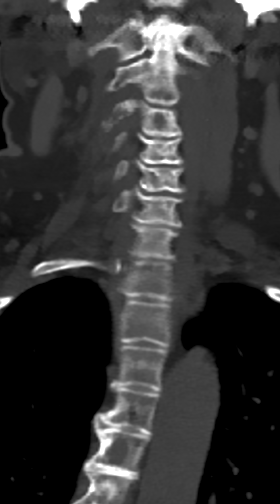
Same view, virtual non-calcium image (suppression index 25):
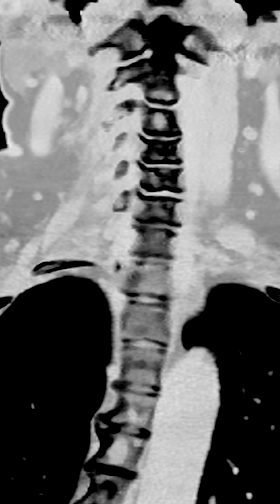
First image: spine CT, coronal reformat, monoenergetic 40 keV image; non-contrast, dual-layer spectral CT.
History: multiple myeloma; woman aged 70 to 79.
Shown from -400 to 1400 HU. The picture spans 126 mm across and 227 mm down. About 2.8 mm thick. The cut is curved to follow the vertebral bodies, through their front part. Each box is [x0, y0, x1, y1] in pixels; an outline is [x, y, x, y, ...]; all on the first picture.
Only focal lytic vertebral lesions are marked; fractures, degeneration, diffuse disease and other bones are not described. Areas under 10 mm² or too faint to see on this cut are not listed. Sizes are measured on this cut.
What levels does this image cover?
The image shows C1 to T6.
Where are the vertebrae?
C1: [105, 19, 214, 61]; C2: [108, 28, 178, 104]; C3: [104, 101, 180, 136]; C4: [115, 135, 180, 164]; C5: [117, 162, 184, 191]; C6: [113, 189, 180, 227]; C7: [132, 228, 174, 259]; T1: [120, 261, 174, 300]; T2: [117, 301, 170, 346]; T3: [113, 346, 166, 389]; T4: [99, 388, 158, 432]; T5: [88, 428, 148, 468]; T6: [77, 464, 135, 503]
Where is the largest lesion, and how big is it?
Focal lytic lesion, 14 mm, at [105, 438, 128, 463].
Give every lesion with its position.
Focal lytic lesion, 6 mm, at [154, 114, 164, 127].
Focal lytic lesion, 10 mm, at [127, 406, 144, 423].
Focal lytic lesion, 14 mm, at [105, 438, 128, 463].
Focal lytic lesion, 4 mm, at [134, 439, 141, 446].